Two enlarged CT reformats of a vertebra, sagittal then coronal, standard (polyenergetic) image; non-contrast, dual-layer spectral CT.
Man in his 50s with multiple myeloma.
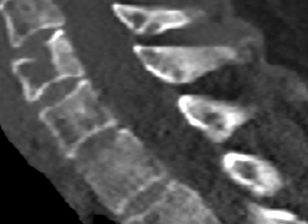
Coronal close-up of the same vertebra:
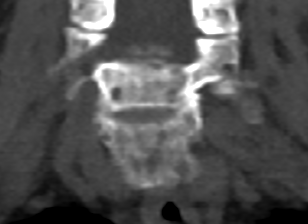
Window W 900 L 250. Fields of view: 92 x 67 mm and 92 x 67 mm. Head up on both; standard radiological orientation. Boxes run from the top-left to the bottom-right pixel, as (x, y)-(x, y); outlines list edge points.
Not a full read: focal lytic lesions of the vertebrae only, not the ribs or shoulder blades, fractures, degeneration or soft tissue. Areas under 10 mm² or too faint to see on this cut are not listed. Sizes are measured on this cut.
The pictures show the cervical and thoracic spine.
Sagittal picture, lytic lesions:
6 mm focal osteolytic lesion, at (13, 14)-(28, 34).
11 mm focal osteolytic lesion, at (20, 48)-(54, 84).
8 mm focal osteolytic lesion, at (55, 119)-(75, 143).
7 mm focal osteolytic lesion, at (92, 101)-(105, 125).
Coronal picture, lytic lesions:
- 7 mm focal osteolytic lesion, at (144, 150)-(162, 172).
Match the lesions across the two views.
The lesion at (55, 119)-(75, 143) (sagittal) is the one at (144, 150)-(162, 172) (coronal).